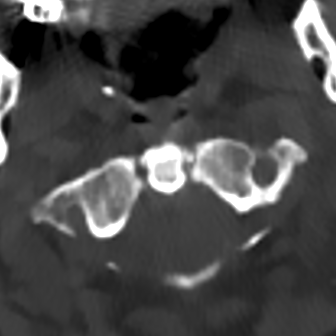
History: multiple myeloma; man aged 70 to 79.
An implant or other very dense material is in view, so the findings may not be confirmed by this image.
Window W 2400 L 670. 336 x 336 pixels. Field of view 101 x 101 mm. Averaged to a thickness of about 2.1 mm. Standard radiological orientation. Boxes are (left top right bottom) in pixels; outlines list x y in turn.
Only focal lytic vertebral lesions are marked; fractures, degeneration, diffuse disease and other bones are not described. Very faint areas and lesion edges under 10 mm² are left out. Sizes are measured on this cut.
Spine CT, axial close-up, monoenergetic 40 keV image; unenhanced low-dose dual-energy scan.
The slice cuts parts of C1 and C2.
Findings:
No focal lytic lesion is marked on this image.